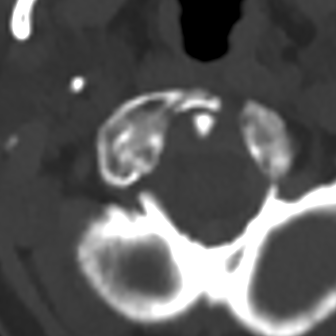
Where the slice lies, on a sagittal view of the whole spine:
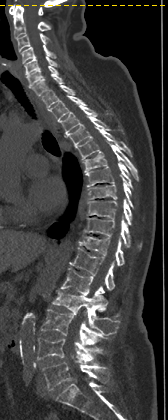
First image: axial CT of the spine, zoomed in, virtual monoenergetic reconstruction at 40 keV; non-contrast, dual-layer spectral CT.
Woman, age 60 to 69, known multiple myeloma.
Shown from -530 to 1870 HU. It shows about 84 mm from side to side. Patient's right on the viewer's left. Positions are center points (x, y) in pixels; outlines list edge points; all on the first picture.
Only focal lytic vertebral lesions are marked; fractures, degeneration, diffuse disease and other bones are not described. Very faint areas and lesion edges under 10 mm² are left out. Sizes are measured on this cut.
This is C1.
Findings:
No lytic lesion is recorded on this cut.